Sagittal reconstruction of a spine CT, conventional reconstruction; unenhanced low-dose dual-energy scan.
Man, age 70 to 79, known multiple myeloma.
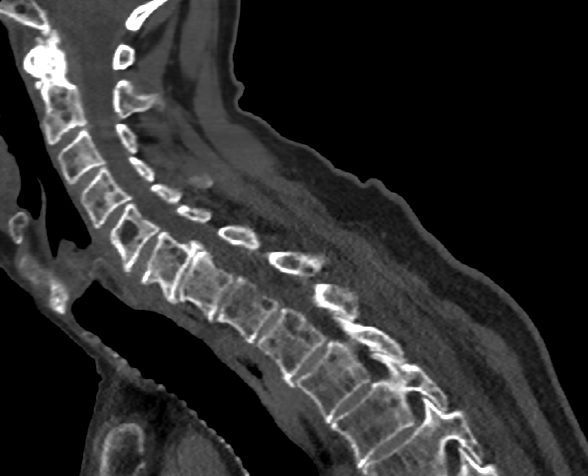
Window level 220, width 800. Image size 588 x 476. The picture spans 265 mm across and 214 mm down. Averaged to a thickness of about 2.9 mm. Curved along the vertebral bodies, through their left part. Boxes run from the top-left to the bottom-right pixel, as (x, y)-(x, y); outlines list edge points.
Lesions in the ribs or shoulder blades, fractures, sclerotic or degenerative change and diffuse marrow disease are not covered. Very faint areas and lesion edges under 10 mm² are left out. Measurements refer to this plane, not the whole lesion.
Levels shown: C1 to T6.
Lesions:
1.4 x 0.5 cm focal lytic lesion, at (50, 96)-(71, 121).
0.6 x 0.4 cm focal lytic lesion, at (63, 151)-(75, 160).
0.4 x 0.3 cm focal lytic lesion, at (96, 200)-(103, 207).
0.4 x 0.3 cm focal lytic lesion, at (115, 194)-(123, 202).
1.1 x 0.8 cm focal lytic lesion, at (120, 220)-(138, 243).
0.5 x 0.4 cm focal lytic lesion, at (261, 300)-(270, 308).
1.5 x 0.7 cm focal lytic lesion, outline (288, 314) (294, 315) (298, 319) (294, 328) (296, 331) (307, 331) (309, 333) (310, 338) (308, 341) (299, 335) (292, 334) (287, 329) (284, 324).
1.0 x 0.5 cm focal lytic lesion, in 2 parts (size of the first), (315, 390)-(331, 408) and (345, 379)-(353, 389).
2.0 x 1.2 cm focal lytic lesion, outline (357, 411) (361, 411) (364, 414) (364, 417) (359, 421) (364, 431) (368, 432) (369, 428) (374, 428) (379, 432) (379, 438) (374, 438) (372, 444) (367, 444) (363, 440) (361, 433) (352, 425) (344, 430) (339, 426) (339, 421) (341, 419) (346, 418).
0.6 x 0.4 cm focal lytic lesion, at (373, 402)-(384, 413).
0.8 x 0.6 cm focal lytic lesion, at (387, 455)-(405, 467).